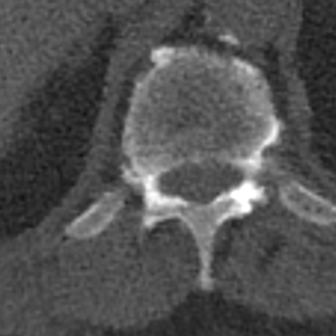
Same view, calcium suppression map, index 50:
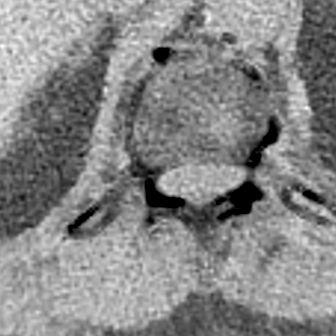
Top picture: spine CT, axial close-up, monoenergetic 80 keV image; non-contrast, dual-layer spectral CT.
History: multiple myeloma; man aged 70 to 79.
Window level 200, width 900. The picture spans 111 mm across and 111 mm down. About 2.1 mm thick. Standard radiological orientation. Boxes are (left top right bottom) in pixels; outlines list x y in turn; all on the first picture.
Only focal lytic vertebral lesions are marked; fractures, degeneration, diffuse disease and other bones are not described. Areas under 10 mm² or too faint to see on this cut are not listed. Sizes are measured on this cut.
Region: thoracic spine.
Lesions:
No focal lytic lesion is marked on this image.